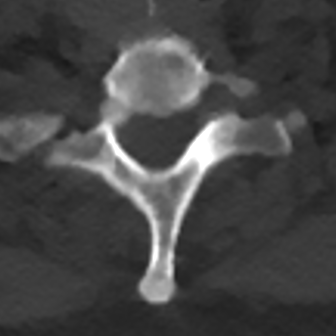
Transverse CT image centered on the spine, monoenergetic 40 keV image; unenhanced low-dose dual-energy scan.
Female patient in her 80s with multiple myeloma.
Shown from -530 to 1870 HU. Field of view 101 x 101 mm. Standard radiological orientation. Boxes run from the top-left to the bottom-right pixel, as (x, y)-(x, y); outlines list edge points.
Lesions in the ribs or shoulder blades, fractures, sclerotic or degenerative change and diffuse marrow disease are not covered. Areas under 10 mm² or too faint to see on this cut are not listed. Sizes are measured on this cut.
The slice lies in the cervical and thoracic spine.
Recorded lesions:
No focal lytic lesion is marked on this image.